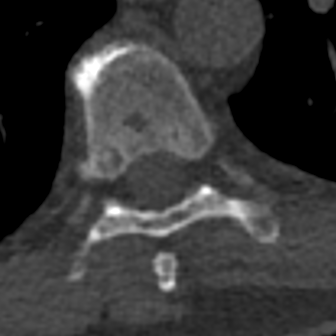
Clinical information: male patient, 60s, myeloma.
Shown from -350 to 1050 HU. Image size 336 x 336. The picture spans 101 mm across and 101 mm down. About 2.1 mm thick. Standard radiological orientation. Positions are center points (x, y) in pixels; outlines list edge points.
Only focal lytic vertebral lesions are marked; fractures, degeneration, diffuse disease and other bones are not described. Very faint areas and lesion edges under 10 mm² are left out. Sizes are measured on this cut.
Transverse CT image centered on the spine, conventional reconstruction; unenhanced low-dose dual-energy scan.
The slice lies in the thoracic spine.
Levels in the slice: T7 and T8.
Findings:
- 8 x 5 mm focal osteolytic lesion, outline (134, 113) (140, 113) (148, 121) (147, 130) (137, 131) (123, 123) (126, 117).